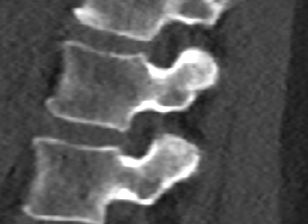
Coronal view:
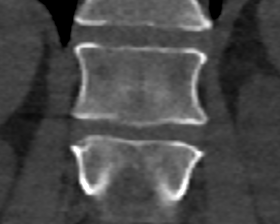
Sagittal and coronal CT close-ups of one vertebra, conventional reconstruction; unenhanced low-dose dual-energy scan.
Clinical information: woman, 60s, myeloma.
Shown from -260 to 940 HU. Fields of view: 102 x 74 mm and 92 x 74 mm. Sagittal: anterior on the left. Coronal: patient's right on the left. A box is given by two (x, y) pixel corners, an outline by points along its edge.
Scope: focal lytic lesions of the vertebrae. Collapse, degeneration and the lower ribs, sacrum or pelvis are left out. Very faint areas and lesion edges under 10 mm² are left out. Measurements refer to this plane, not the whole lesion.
Thoracic and lumbar spine.
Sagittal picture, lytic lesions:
17 mm lytic lesion, in 2 parts (size of the first), outline (102, 61) (115, 63) (115, 75) (123, 74) (130, 84) (135, 85) (134, 96) (113, 89) (105, 81) (98, 83) (92, 79) (95, 64) and (74, 51)-(88, 69).
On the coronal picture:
Lytic lesion, 9 mm, at (171, 57)-(188, 84).